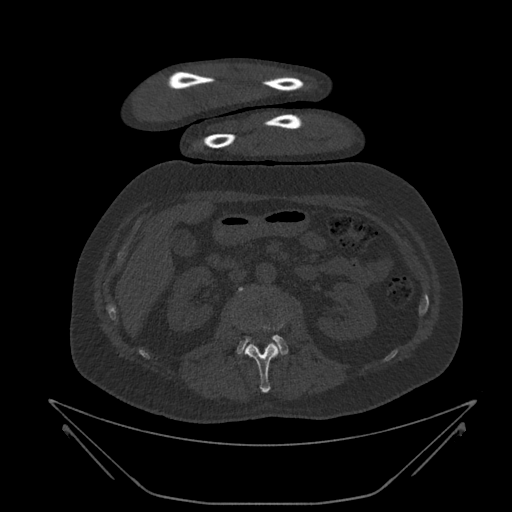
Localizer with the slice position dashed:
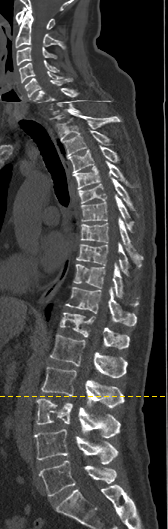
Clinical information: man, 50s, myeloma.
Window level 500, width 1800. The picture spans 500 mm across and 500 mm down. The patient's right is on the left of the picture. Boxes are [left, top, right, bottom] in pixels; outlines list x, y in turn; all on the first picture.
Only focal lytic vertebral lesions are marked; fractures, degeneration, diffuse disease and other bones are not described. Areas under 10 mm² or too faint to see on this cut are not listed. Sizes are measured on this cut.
First image: CT, axial slice, full field of view, conventional image; non-contrast, dual-layer spectral CT.
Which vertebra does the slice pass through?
The slice cuts parts of L2 and L3.
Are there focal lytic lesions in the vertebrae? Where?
No focal lytic lesion is marked on this image.